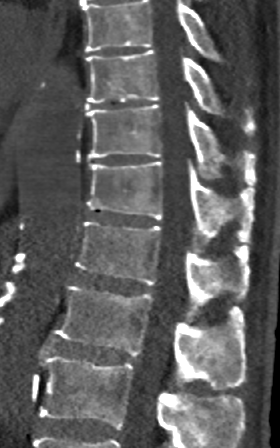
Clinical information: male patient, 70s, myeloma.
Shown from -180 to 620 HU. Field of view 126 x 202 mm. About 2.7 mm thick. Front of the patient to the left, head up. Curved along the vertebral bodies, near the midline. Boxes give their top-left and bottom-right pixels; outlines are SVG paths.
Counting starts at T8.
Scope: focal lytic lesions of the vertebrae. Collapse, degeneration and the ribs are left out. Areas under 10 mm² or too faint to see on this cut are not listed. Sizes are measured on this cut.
Spine CT, sagittal reformat, standard (polyenergetic) image; non-contrast, dual-layer spectral CT.
The image shows T8 to L3.
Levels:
T8: x1=81 y1=0 x2=220 y2=59
T9: x1=87 y1=50 x2=254 y2=133
T10: x1=87 y1=105 x2=254 y2=185
T11: x1=87 y1=162 x2=254 y2=241
T12: x1=75 y1=222 x2=250 y2=314
L1: x1=55 y1=286 x2=246 y2=389
L2: x1=39 y1=357 x2=244 y2=447
L3: x1=33 y1=437 x2=120 y2=447
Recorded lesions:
Focal lytic lesion, 6 x 4 mm, at x1=121 y1=180 x2=132 y2=189.
Summary: one focal lytic lesion.